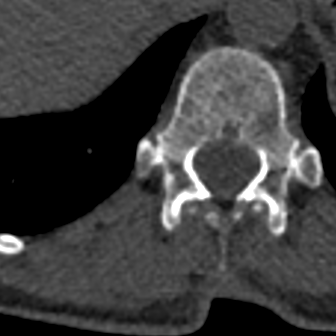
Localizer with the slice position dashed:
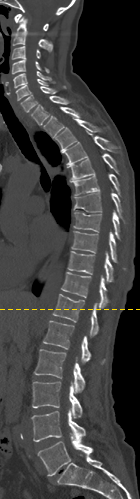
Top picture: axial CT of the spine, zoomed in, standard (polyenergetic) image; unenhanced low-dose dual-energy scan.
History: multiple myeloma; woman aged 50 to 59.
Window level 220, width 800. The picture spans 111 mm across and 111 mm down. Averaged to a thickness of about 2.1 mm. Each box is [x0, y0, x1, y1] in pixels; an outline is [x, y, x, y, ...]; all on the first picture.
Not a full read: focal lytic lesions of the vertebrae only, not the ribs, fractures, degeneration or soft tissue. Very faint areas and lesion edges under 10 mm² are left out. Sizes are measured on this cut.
Level: T12.
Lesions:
Focal osteolytic lesion, 10 x 5 mm, at [169, 162, 188, 187]. Focal osteolytic lesion, 9 x 6 mm, at [258, 107, 277, 131]. 9 x 5 mm focal osteolytic lesion, at [264, 168, 283, 192].
Total: three focal osteolytic lesions.